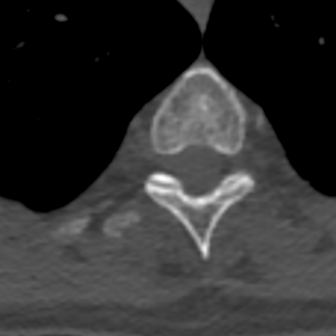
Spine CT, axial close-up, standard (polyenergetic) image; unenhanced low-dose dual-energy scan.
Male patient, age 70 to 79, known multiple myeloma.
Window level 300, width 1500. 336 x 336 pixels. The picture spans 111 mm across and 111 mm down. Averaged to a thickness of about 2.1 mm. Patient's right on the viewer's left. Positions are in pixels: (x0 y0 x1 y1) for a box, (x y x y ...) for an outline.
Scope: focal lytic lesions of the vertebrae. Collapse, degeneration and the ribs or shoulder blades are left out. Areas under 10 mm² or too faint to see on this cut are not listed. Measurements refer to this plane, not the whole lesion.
Thoracic spine.
Vertebra: (144 66 253 255).
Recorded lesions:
No lytic lesion was outlined on this cut.